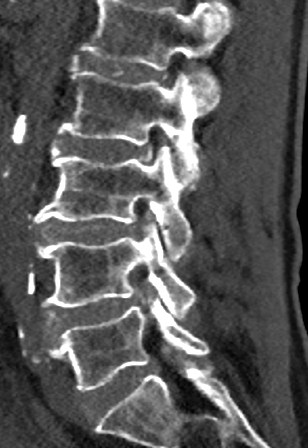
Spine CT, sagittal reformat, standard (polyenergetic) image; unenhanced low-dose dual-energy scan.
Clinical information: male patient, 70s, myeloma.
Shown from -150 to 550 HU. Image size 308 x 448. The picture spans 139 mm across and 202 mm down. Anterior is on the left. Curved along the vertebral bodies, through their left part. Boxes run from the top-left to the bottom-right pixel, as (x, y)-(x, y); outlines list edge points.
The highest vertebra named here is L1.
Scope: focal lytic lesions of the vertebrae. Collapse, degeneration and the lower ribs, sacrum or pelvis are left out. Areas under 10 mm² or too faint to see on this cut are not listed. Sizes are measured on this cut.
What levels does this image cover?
Vertebrae in view: L1 to L5.
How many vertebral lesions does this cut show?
One osteolytic lesion.
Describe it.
Osteolytic lesion, 11 by 7 mm, at (161, 26)-(183, 43); about -20 HU inside.